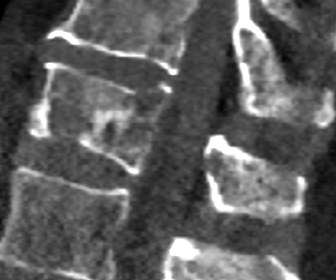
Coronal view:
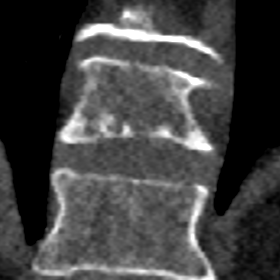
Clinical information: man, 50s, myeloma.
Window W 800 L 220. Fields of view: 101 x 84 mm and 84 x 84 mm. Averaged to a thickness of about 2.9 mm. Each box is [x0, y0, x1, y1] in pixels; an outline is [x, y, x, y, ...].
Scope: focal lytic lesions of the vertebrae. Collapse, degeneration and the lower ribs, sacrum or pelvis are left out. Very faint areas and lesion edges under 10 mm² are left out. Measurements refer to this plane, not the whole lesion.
Two enlarged CT reformats of a vertebra, sagittal then coronal, conventional reconstruction; low-dose, no contrast.
The pictures show the thoracic and lumbar spine.
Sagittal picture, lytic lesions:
Lytic lesion, partly shown, at [147, 0, 167, 14]. 5 x 3 mm lytic lesion, at [158, 33, 173, 44]. 20 x 13 mm lytic lesion, at [48, 73, 92, 137]. Lytic lesion, 11 x 8 mm, in 3 parts (size of the first), [126, 89, 162, 116], [123, 123, 150, 140] and [106, 123, 115, 140]. 8 x 3 mm lytic lesion, in 2 parts (size of the first), [91, 249, 107, 274] and [90, 225, 104, 240].
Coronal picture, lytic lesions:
Lytic lesion, 8 x 4 mm, at [156, 20, 180, 35]. 31 x 19 mm lytic lesion, outline [105, 66, 115, 66, 126, 73, 137, 68, 161, 85, 170, 84, 168, 89, 160, 85, 157, 92, 166, 101, 177, 103, 184, 117, 184, 131, 181, 134, 173, 132, 167, 123, 135, 131, 127, 121, 115, 128, 117, 121, 110, 109, 120, 98, 109, 89, 97, 87, 106, 82, 102, 70].
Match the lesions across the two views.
The lesion at [48, 73, 92, 137] (sagittal) is the one at [97, 66, 184, 134] (coronal): 13 mm front to back, 26 mm side to side, 20 mm tall.